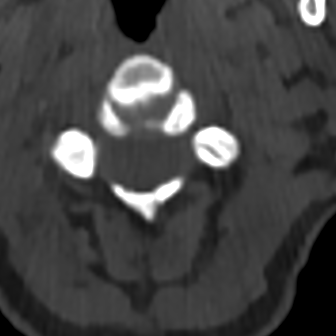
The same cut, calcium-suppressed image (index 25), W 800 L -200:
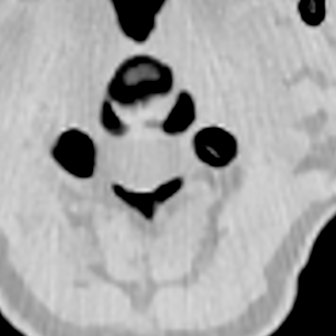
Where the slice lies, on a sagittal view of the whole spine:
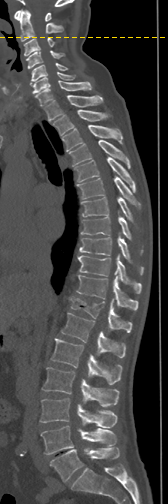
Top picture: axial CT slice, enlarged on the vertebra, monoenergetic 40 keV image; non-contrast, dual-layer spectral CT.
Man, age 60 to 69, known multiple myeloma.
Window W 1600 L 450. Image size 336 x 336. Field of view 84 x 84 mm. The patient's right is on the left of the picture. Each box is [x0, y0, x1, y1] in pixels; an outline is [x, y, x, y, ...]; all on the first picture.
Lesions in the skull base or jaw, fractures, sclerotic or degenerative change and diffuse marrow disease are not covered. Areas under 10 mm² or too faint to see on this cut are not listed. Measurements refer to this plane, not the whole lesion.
The slice cuts parts of C2 and C3.
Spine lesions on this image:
No focal lytic lesion is marked on this image.